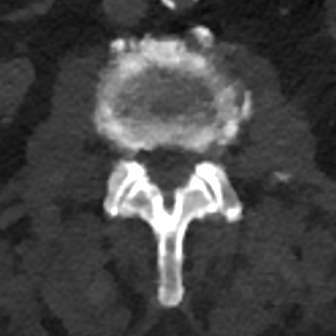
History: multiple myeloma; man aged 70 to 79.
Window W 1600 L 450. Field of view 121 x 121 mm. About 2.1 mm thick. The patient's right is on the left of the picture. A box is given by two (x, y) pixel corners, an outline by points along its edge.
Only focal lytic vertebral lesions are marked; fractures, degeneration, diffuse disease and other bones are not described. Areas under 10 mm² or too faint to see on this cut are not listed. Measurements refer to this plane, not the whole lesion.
Axial CT slice, enlarged on the vertebra, monoenergetic 40 keV image; low-dose technique without contrast.
The slice lies in the lumbar spine.
Levels in the slice: L2 and L3.
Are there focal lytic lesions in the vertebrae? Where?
No focal lytic lesion is marked on this image.